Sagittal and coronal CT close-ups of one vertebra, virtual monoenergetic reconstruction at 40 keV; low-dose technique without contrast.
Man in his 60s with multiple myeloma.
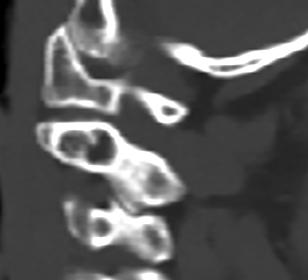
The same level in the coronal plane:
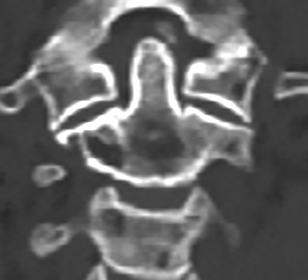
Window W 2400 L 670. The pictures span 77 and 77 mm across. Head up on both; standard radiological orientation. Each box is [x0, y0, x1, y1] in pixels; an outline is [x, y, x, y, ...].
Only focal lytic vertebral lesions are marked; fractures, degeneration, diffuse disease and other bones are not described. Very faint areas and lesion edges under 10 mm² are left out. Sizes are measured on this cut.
The pictures show the cervical spine.
Centered on C2. Also in view: C1 and C3.
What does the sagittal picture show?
| Label | Size on this cut | Position |
|---|---|---|
| focal lytic lesion | 0.7 x 0.5 cm | [88, 136, 110, 160] |
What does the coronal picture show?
| Finding | Size | Location |
|---|---|---|
| focal lytic lesion | 1.1 x 0.5 cm | [87, 137, 121, 167] |
| focal lytic lesion | 1.3 x 1.0 cm | outline [148, 120, 166, 125, 183, 145, 181, 151, 163, 162, 167, 166, 164, 171, 147, 157, 138, 154, 132, 143, 135, 135, 147, 139, 158, 139, 162, 135, 160, 131, 146, 130] |
| focal lytic lesion | 0.7 x 0.4 cm | [103, 209, 125, 234] |
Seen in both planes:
Sagittal [88, 136, 110, 160] matches coronal [87, 137, 121, 167]; AP 6 mm, transverse 9 mm, craniocaudal 8 mm.